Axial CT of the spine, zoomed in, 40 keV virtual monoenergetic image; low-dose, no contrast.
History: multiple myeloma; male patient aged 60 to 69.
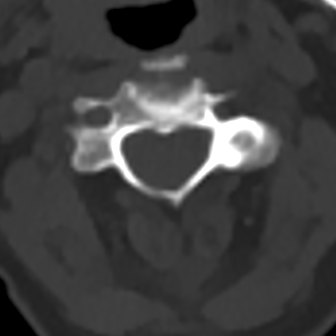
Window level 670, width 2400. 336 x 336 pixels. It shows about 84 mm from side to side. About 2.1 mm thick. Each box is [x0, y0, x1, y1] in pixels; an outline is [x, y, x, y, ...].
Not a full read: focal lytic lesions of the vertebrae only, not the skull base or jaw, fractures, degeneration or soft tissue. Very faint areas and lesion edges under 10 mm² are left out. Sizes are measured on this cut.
Region: cervical spine.
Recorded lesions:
No focal lytic lesion is marked on this image.